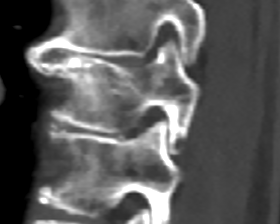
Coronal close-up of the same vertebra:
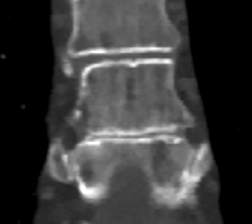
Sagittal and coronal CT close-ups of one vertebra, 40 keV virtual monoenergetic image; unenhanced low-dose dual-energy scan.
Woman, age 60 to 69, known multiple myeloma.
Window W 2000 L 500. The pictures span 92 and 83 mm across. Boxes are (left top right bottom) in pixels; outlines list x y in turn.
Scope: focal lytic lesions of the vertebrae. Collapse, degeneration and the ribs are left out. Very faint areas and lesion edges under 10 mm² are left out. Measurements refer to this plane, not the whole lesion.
The pictures show the thoracic spine.
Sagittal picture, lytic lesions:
Lytic lesion, 9 x 5 mm, at (117 34 141 50).
Lytic lesion, 9 x 7 mm, outline (120 102 133 104 136 107 130 118 130 126 117 126 118 122 113 111).
Lytic lesion, 22 x 8 mm, outline (102 154 105 160 112 163 115 171 131 167 142 175 148 168 154 166 165 175 146 177 142 181 133 181 129 176 101 176 99 174 105 167).
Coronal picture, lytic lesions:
Lytic lesion, 6 x 4 mm, at (100 31 113 48).
Lytic lesion, 9 x 4 mm, at (76 101 88 126).
Lytic lesion, 7 x 4 mm, at (88 76 102 94).
Lytic lesion, 7 x 4 mm, at (153 67 165 88).
Lytic lesion, 4 x 4 mm, at (82 167 93 180).
Lytic lesion, 15 x 7 mm, outline (155 140 164 141 164 147 168 150 164 158 170 162 166 168 173 171 170 180 163 183 157 181 151 168 153 158 150 154 150 144).
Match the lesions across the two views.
The lesion at (113 102 136 126) (sagittal) is the one at (76 101 88 126) (coronal): 8 mm front to back, 4 mm side to side, 8 mm tall.
Sagittal (99 154 165 181) matches coronal (82 167 93 180); AP 22 mm, transverse 4 mm, craniocaudal 9 mm.